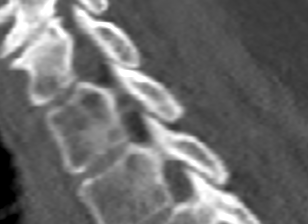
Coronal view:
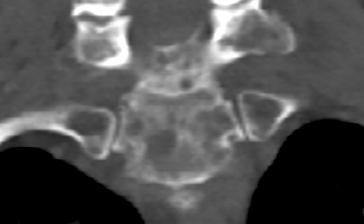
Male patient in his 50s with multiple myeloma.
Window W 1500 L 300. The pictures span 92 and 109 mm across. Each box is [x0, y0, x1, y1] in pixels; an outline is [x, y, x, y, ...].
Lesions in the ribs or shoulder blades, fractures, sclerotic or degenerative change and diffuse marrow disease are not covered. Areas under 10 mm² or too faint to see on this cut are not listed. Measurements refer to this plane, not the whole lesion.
Spine CT, one level in sagittal and coronal reformats, standard (polyenergetic) image; low-dose, no contrast.
Region: cervical and thoracic spine.
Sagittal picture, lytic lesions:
6 by 5 mm osteolytic lesion, at [38, 76, 56, 91]. 17 by 10 mm osteolytic lesion, in 2 parts (size of the first), outline [69, 107, 84, 115, 88, 121, 83, 129, 78, 129, 73, 134, 79, 138, 79, 145, 87, 151, 83, 161, 73, 160, 66, 127, 54, 122, 61, 112] and [82, 94, 101, 117]. 14 by 11 mm osteolytic lesion, in 2 parts (size of the first), [92, 184, 135, 221] and [125, 214, 143, 223].
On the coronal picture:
Osteolytic lesion, 5 by 4 mm, at [128, 120, 140, 134]. Osteolytic lesion, 18 by 11 mm, in 2 parts (size of the first), outline [160, 130, 168, 130, 175, 137, 170, 160, 174, 165, 199, 166, 187, 166, 172, 175, 165, 175, 157, 170, 154, 161, 148, 158, 147, 141] and outline [211, 112, 222, 112, 230, 121, 229, 127, 211, 140, 216, 147, 214, 150, 222, 152, 222, 158, 219, 159, 209, 154, 209, 150, 205, 148, 205, 142, 210, 140, 202, 114].